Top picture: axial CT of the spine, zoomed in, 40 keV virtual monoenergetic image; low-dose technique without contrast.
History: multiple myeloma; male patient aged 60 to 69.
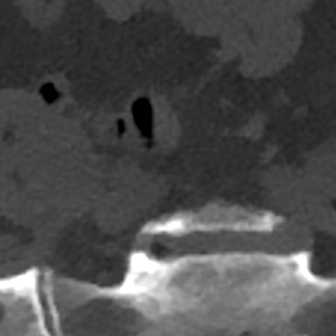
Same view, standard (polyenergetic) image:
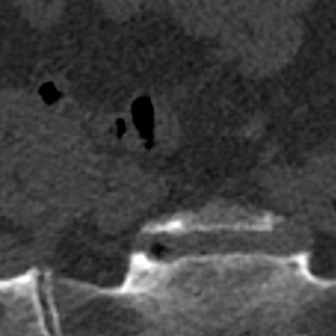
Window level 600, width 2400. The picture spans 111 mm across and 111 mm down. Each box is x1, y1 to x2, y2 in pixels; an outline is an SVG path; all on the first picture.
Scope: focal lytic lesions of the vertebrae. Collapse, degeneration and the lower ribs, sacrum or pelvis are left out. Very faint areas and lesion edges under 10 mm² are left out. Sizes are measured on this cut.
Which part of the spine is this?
The slice lies in the lumbar spine.
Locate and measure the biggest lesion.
No lytic lesion was outlined on this cut.